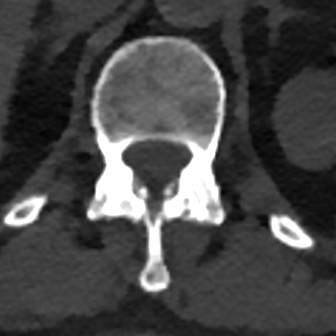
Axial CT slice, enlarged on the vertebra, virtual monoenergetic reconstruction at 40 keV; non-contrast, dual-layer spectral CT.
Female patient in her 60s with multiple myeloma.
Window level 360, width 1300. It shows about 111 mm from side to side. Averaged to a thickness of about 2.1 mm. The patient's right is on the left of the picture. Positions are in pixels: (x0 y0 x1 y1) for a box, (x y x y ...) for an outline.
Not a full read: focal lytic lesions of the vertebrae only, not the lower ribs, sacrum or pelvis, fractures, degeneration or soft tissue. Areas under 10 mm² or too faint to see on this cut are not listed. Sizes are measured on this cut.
The slice lies in the thoracic and lumbar spine.
The vertebra's cross-section is at (87 36 225 222).
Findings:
No lytic lesion was outlined on this cut.